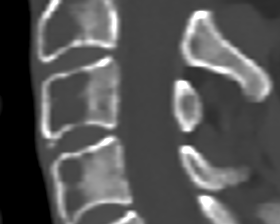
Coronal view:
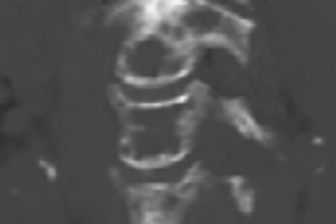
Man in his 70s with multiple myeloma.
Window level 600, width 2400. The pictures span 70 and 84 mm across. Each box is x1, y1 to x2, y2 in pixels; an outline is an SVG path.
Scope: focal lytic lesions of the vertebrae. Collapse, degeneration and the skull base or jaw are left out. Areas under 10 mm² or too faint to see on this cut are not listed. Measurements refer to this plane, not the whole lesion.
Spine CT, one level in sagittal and coronal reformats, 40 keV virtual monoenergetic image; low-dose, no contrast.
Region: cervical spine.
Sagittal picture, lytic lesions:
Partly shown lytic lesion, at x1=46 y1=0 x2=78 y2=51. 16 x 9 mm lytic lesion, at x1=50 y1=74 x2=88 y2=129. 13 x 5 mm lytic lesion, at x1=62 y1=160 x2=84 y2=212.
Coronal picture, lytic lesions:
Lytic lesion, 11 x 9 mm, in 2 parts (size of the first), x1=130 y1=36 x2=167 y2=76 and x1=188 y1=7 x2=218 y2=30. Lytic lesion, 19 x 12 mm, at x1=126 y1=103 x2=187 y2=157.
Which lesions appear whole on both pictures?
Sagittal x1=50 y1=74 x2=88 y2=129 matches coronal x1=126 y1=103 x2=187 y2=157; AP 10 mm, transverse 15 mm, craniocaudal 14 mm.